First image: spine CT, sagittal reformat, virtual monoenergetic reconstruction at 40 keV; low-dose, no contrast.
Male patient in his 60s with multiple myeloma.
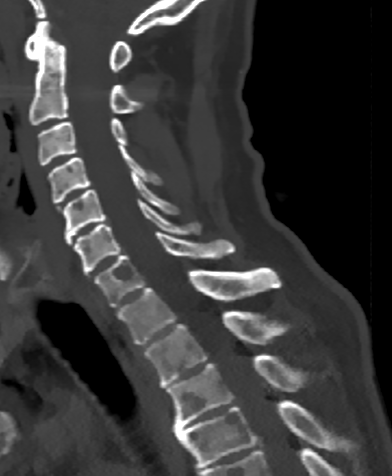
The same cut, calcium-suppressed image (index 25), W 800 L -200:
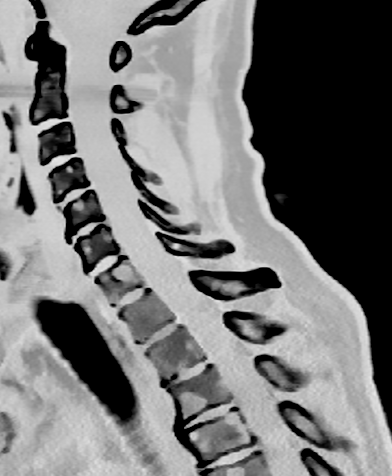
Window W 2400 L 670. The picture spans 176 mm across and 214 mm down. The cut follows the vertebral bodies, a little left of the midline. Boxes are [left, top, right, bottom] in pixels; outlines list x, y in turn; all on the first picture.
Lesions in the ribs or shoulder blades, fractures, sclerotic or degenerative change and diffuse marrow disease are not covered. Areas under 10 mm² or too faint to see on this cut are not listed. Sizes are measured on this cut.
Levels shown: C1 to T5.
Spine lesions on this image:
Focal lytic lesion, 5 x 3 mm, at [73, 202, 83, 209]. Focal lytic lesion, 6 x 4 mm, at [110, 293, 119, 304]. Focal lytic lesion, 9 x 8 mm, at [113, 261, 133, 280]. Focal lytic lesion, 11 x 6 mm, at [182, 393, 205, 409]. 16 x 7 mm focal lytic lesion, outline [227, 414, 236, 414, 240, 419, 248, 434, 249, 441, 247, 443, 238, 442, 237, 440, 240, 437, 237, 430, 225, 422]. Focal lytic lesion, partly visible, at [227, 467, 243, 475].
In all, six focal lytic lesions on this image.